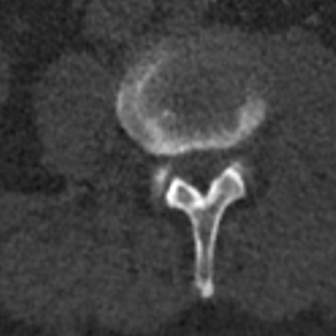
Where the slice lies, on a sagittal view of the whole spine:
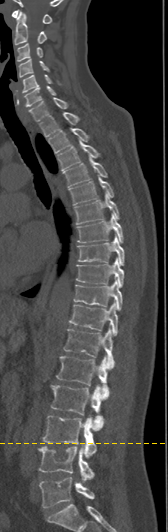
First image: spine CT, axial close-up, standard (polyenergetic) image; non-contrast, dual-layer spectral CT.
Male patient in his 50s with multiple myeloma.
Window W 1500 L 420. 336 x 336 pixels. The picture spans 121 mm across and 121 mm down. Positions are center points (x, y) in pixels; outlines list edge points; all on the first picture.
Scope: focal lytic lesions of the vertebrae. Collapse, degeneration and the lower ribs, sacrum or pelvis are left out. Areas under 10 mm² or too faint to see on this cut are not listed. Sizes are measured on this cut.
The slice cuts parts of L3 and L4.
Findings:
No lytic lesion is recorded on this cut.